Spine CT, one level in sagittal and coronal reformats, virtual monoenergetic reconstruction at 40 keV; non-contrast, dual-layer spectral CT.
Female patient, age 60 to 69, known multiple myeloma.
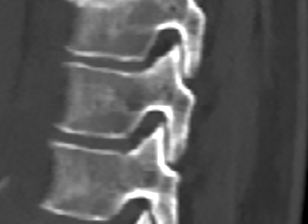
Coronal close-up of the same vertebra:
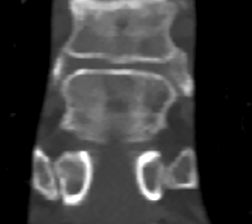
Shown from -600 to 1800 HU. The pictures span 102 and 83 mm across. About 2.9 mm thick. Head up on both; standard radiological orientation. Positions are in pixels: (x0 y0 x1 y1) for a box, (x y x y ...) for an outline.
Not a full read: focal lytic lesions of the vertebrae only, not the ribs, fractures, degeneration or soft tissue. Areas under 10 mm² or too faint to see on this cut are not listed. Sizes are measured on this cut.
The pictures show the thoracic spine.
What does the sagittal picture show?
0.6 x 0.6 cm focal lytic lesion, at (125 92 142 110).
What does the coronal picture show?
Focal lytic lesion, 0.5 x 0.4 cm, at (139 40 151 55). Focal lytic lesion, 1.0 x 0.5 cm, at (104 76 133 92). Focal lytic lesion, 0.8 x 0.6 cm, outline (159 91 168 93 168 97 159 111 154 112 146 105 146 97 153 96).
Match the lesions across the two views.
Sagittal (125 92 142 110) matches coronal (146 91 168 112); AP 6 mm, transverse 7 mm, craniocaudal 7 mm.